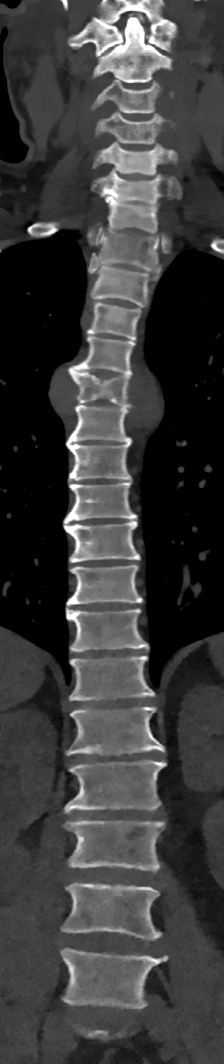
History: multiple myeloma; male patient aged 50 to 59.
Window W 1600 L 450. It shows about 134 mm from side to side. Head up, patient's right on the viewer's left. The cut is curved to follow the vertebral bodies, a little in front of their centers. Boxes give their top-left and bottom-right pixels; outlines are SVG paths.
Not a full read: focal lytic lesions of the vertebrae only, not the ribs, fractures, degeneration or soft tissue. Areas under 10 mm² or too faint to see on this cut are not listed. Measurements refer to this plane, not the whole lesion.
Spine CT, coronal reformat, monoenergetic 40 keV image; low-dose, no contrast.
Vertebrae in view: C1 to L5.
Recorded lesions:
[{"label": "osteolytic lesion", "size": "0.7 x 0.5 cm", "location": "x1=111 y1=86 x2=121 y2=96"},
{"label": "osteolytic lesion", "size": "0.8 x 0.4 cm", "location": "x1=140 y1=241 x2=148 y2=253"},
{"label": "osteolytic lesion", "size": "0.7 x 0.5 cm", "location": "x1=135 y1=291 x2=142 y2=301"},
{"label": "osteolytic lesion", "size": "0.5 x 0.4 cm", "location": "x1=98 y1=307 x2=105 y2=314"},
{"label": "osteolytic lesion", "size": "0.5 x 0.4 cm", "location": "x1=87 y1=572 x2=94 y2=579"},
{"label": "osteolytic lesion", "size": "1.2 x 0.6 cm", "location": "x1=127 y1=827 x2=145 y2=839"}]